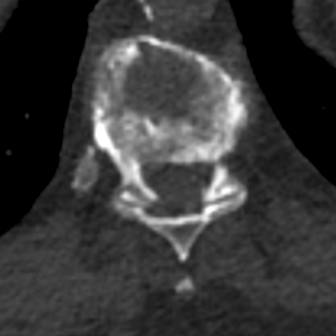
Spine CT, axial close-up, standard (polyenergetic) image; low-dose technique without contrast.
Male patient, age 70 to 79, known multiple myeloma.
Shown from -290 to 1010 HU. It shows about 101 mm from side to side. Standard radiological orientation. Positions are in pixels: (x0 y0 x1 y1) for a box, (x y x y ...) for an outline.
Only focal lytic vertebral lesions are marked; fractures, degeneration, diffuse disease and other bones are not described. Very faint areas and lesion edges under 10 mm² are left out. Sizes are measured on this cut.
Region: thoracic spine.
Levels in the slice: T10 and T11.
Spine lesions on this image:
24 x 19 mm focal osteolytic lesion, outline (144 47 154 58 171 52 194 69 197 86 184 115 172 116 152 107 135 109 128 102 127 72 140 62).
Total: one focal osteolytic lesion.